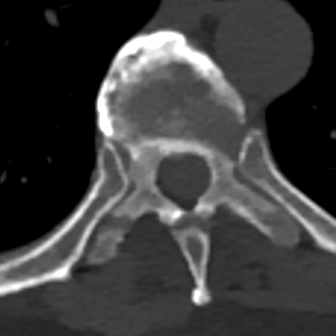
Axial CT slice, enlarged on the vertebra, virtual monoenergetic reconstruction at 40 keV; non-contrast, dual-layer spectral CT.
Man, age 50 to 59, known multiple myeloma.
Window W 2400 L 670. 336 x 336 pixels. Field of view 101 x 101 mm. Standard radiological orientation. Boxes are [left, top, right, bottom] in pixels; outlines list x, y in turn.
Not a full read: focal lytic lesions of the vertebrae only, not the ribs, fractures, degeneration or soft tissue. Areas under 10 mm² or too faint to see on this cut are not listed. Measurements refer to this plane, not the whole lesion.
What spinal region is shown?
Region: thoracic spine.
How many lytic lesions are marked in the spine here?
No focal lytic lesion is marked on this image.